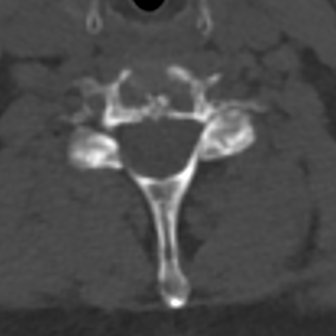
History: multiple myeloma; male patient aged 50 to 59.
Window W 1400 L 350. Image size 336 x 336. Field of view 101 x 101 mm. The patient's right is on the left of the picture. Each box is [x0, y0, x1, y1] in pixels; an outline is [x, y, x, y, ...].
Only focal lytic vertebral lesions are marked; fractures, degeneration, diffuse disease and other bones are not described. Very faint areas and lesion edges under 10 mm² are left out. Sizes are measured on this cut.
Transverse CT image centered on the spine, conventional image; non-contrast, dual-layer spectral CT.
Cervical spine.
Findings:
- 23 x 9 mm focal osteolytic lesion, outline [159, 77, 186, 84, 193, 98, 192, 108, 175, 108, 165, 92, 156, 95, 147, 92, 139, 105, 127, 105, 119, 94, 119, 88, 126, 81, 137, 83, 147, 78, 154, 82].